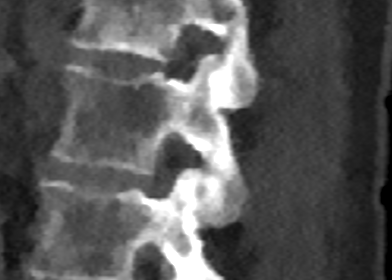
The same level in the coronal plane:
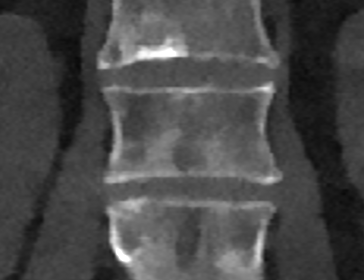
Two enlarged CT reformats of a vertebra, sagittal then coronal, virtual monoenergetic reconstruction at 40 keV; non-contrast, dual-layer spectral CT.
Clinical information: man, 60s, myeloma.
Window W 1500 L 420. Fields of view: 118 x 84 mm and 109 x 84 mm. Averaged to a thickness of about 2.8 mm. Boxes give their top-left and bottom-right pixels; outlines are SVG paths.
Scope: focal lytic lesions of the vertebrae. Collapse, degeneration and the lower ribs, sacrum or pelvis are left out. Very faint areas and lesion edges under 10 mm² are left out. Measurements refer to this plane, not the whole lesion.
Region: thoracic and lumbar spine.
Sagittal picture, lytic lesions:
Lytic lesion, 1.7 x 1.3 cm, at x1=106 y1=88 x2=160 y2=137. Lytic lesion, 1.3 x 0.8 cm, outline M97 245L112 246L113 249L109 253L111 259L107 269L99 270L101 275H90L83 271L85 266L82 263H74L73 259L89 257Z.
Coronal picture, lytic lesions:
1.4 x 0.9 cm lytic lesion, at x1=122 y1=97 x2=152 y2=138.
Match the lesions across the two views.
The lesion at x1=106 y1=88 x2=160 y2=137 (sagittal) is the one at x1=122 y1=97 x2=152 y2=138 (coronal): 16 mm front to back, 9 mm side to side, 15 mm tall.